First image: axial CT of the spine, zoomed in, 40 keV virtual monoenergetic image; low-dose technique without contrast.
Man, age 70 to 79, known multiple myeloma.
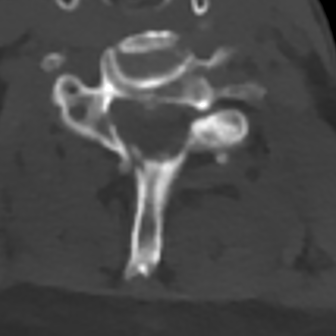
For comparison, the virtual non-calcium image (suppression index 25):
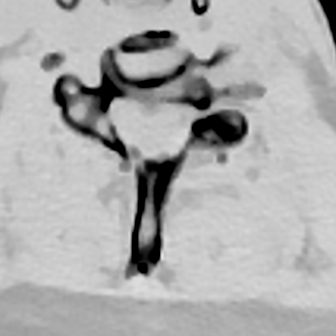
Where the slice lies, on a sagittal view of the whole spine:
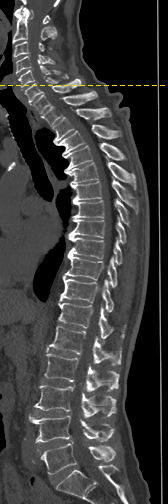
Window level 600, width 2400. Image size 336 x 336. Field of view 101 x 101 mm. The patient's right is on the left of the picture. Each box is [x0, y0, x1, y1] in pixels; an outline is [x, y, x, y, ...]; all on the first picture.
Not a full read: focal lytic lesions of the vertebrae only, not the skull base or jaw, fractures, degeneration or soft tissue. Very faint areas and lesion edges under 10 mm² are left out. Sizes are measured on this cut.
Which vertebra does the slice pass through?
Levels in the slice: C5, C6 and C7.
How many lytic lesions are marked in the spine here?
One lytic lesion.
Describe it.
4 x 3 mm lytic lesion, at [72, 106, 84, 118].